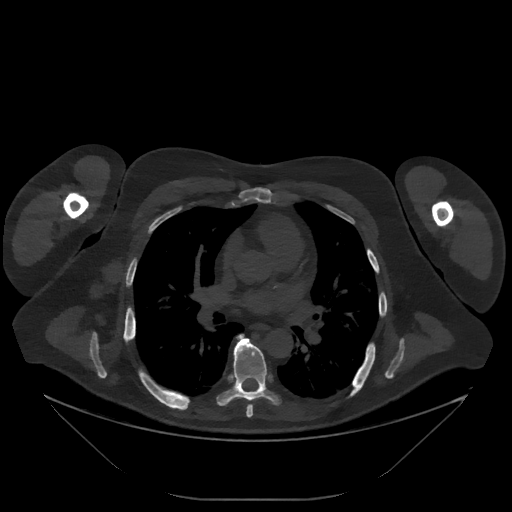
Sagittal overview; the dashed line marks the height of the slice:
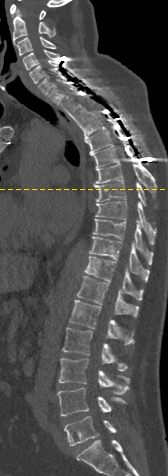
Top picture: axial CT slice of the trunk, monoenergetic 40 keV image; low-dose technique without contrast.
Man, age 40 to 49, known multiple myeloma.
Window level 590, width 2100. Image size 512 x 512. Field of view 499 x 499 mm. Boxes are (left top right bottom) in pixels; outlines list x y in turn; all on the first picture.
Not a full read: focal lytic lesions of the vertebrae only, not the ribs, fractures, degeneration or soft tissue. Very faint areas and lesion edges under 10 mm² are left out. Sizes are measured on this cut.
Levels in the slice: T6 and T7.
T7 lies at (217 335 280 404).
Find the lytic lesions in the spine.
No focal lytic lesion is marked on this image.